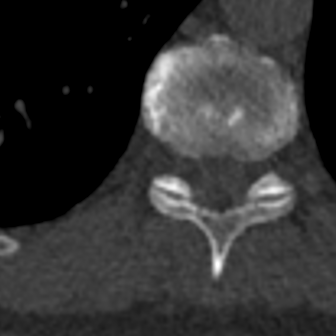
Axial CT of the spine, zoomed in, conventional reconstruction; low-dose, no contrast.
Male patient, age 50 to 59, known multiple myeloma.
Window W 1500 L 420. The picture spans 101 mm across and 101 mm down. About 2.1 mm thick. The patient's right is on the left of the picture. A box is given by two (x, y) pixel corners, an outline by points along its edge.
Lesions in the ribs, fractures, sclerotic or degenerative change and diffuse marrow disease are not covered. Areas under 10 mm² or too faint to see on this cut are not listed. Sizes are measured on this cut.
The slice lies in the thoracic spine.
The vertebra's cross-section is at (144, 42)-(296, 276).
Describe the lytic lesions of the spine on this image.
No focal lytic lesion is marked on this image.